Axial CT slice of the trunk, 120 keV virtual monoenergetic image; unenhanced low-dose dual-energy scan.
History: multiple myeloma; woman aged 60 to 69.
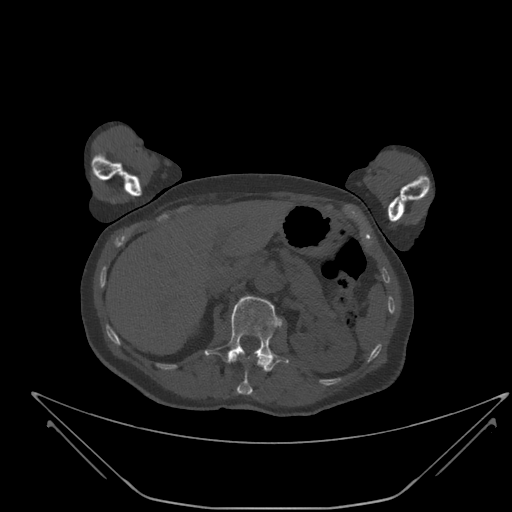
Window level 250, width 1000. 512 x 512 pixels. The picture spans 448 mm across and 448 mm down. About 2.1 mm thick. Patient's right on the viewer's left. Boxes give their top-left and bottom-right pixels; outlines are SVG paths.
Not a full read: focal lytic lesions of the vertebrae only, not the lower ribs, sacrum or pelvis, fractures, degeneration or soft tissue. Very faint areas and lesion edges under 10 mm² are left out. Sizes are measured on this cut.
Region: lumbar spine.
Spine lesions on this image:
No lytic lesion was outlined on this cut.